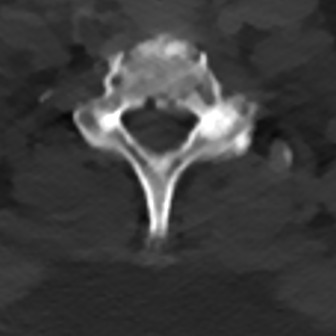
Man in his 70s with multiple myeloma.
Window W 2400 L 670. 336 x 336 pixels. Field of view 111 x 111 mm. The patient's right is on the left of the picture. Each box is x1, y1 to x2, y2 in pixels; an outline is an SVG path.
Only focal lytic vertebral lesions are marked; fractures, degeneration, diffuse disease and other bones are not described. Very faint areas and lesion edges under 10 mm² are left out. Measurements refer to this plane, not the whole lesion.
Spine CT, axial close-up, virtual monoenergetic reconstruction at 40 keV; low-dose, no contrast.
Region: cervical and thoracic spine.
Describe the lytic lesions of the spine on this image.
[{"label": "osteolytic lesion", "size": "5 x 4 mm", "location": "x1=144 y1=96 x2=155 y2=110"},
{"label": "osteolytic lesion", "size": "7 x 4 mm", "location": "x1=196 y1=87 x2=211 y2=104"}]